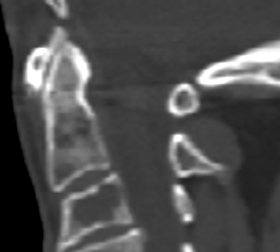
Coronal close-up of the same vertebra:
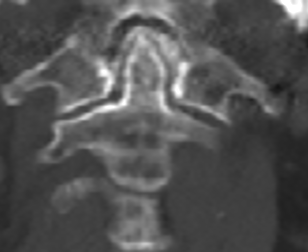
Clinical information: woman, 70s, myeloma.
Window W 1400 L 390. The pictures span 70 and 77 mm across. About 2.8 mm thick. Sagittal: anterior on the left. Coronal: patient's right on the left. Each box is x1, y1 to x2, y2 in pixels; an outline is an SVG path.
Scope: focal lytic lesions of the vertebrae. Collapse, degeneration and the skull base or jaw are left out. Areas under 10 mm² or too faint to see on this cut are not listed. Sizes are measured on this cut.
Sagittal and coronal CT close-ups of one vertebra, conventional reconstruction; non-contrast, dual-layer spectral CT.
The pictures show the cervical spine.
Centered on C2. Also in view: C1, C3 and C4.
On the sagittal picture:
| Label | Size on this cut | Position |
|---|---|---|
| focal lytic lesion | 5 x 4 mm | seen as 2 separate areas, of which the first was measured, x1=75 y1=118 x2=90 y2=136 and x1=54 y1=134 x2=71 y2=148 |
| focal lytic lesion | 13 x 8 mm | outline M104 185L116 187L112 219L84 224L75 217L73 205L99 193Z |
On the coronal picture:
| Finding | Size | Location |
|---|---|---|
| focal lytic lesion | 6 x 4 mm | seen as 2 separate areas, of which the first was measured, x1=112 y1=134 x2=137 y2=148 and x1=145 y1=134 x2=159 y2=148 |